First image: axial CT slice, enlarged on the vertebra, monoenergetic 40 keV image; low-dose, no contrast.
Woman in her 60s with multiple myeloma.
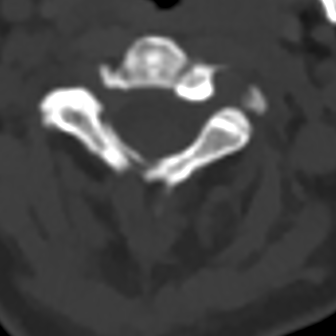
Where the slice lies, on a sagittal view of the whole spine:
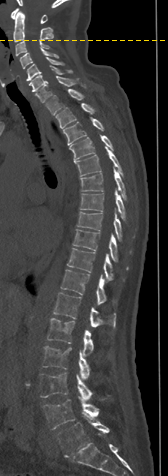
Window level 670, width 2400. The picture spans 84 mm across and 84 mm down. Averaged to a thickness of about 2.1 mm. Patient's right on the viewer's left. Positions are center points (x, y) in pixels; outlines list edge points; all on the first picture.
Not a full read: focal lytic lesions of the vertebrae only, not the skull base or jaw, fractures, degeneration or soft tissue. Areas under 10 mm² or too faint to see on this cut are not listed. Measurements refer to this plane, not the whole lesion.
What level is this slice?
The slice cuts parts of C2 and C3.
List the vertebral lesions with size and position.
No lytic lesion was outlined on this cut.